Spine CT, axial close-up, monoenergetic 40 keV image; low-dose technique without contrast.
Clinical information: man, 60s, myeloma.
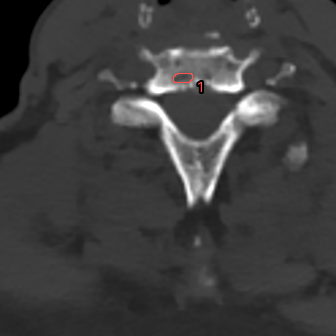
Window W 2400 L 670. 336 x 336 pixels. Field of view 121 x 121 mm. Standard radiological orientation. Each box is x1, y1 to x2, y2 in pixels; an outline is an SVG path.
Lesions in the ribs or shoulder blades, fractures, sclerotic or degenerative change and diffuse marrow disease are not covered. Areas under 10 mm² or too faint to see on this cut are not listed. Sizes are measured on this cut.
The slice lies in the cervical spine.
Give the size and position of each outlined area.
1. Focal lytic lesion, 0.6 x 0.3 cm, at x1=174 y1=74 x2=191 y2=81.